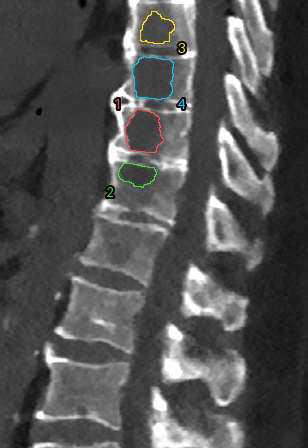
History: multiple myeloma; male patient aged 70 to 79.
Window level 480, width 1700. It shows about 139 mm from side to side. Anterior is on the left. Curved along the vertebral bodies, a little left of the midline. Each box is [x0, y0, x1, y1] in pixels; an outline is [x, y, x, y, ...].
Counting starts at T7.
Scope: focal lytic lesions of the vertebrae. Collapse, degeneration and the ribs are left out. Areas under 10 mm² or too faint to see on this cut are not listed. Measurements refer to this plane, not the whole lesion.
Sagittal reconstruction of a spine CT, 40 keV virtual monoenergetic image; low-dose, no contrast.
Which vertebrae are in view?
The image shows T7 to L3.
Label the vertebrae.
T7: [239, 0, 273, 74]; T8: [124, 0, 260, 93]; T9: [111, 50, 277, 169]; T10: [109, 100, 273, 210]; T11: [100, 150, 255, 269]; T12: [80, 212, 247, 329]; L1: [55, 277, 244, 404]; L2: [35, 346, 242, 447]; L3: [33, 442, 118, 447]
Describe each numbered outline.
1. Focal lytic lesion, 20 by 16 mm, at [126, 110, 162, 151].
2. Focal lytic lesion, 16 by 9 mm, at [119, 164, 155, 186].
3. Focal lytic lesion, 16 by 13 mm, at [141, 12, 173, 42].
4. Focal lytic lesion, 22 by 18 mm, outline [144, 57, 169, 60, 172, 63, 172, 75, 169, 81, 171, 91, 168, 96, 156, 98, 137, 95, 133, 68].